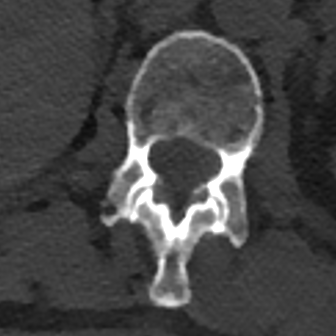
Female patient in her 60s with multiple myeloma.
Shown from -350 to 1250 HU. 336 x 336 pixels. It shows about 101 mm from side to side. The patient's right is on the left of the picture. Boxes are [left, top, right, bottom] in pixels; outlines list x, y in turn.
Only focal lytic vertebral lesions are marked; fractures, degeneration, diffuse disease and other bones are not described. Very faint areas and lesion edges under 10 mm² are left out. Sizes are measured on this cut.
Transverse CT image centered on the spine, monoenergetic 40 keV image; unenhanced low-dose dual-energy scan.
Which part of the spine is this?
The slice lies in the thoracic and lumbar spine.
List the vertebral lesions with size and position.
Lytic lesion, 7 x 4 mm, at [139, 98, 156, 118].
Lytic lesion, 6 x 4 mm, at [230, 72, 248, 84].